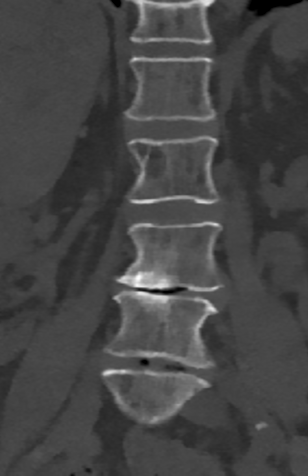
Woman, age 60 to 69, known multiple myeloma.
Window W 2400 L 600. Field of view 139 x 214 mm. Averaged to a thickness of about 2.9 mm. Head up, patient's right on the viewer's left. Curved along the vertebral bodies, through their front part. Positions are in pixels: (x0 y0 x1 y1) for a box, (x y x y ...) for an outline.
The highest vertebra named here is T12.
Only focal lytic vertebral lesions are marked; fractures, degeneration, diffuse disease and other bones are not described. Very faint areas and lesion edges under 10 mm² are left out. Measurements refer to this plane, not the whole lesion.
Spine CT, coronal reformat, virtual monoenergetic reconstruction at 40 keV; non-contrast, dual-layer spectral CT.
Levels shown: T12 to L5.
Levels:
T12: (131 0 213 43); L1: (125 57 215 120); L2: (127 137 217 203); L3: (119 223 220 290); L4: (106 292 215 367); L5: (103 369 206 421)
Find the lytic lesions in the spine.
- 9 mm lytic lesion, at (153 18 166 36).
- 6 mm lytic lesion, at (175 12 183 24).
- 11 mm lytic lesion, at (186 83 202 104).
- 15 mm lytic lesion, in 2 parts (size of the first), (146 147 165 178) and (138 144 146 155).
- 7 mm lytic lesion, in 2 parts (size of the first), (195 174 204 189) and (186 159 193 174).
- 9 mm lytic lesion, at (120 375 133 393).